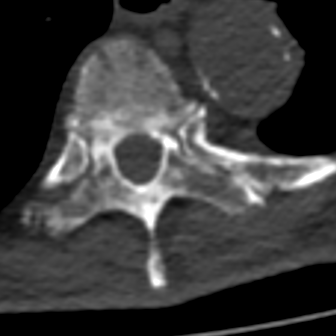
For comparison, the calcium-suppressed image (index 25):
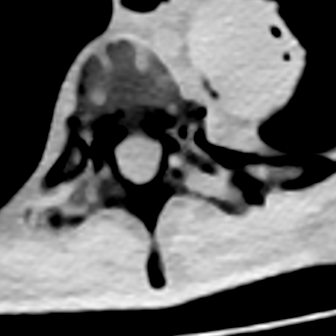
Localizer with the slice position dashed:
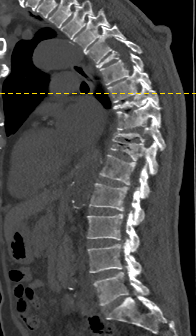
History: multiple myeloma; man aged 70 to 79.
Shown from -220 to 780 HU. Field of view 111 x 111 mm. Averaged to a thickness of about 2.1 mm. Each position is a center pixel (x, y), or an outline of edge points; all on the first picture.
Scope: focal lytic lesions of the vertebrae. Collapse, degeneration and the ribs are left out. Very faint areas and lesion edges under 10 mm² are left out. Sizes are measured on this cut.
Top picture: transverse CT image centered on the spine, conventional image; low-dose, no contrast.
The slice cuts parts of T8 and T9.
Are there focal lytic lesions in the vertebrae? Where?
| Label | Size on this cut | Position |
|---|---|---|
| osteolytic lesion | 0.7 x 0.4 cm | center (104, 59) |
| osteolytic lesion | 0.4 x 0.3 cm | center (141, 60) |